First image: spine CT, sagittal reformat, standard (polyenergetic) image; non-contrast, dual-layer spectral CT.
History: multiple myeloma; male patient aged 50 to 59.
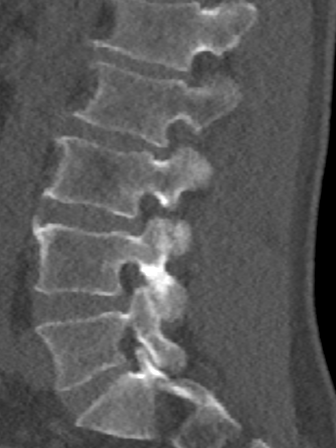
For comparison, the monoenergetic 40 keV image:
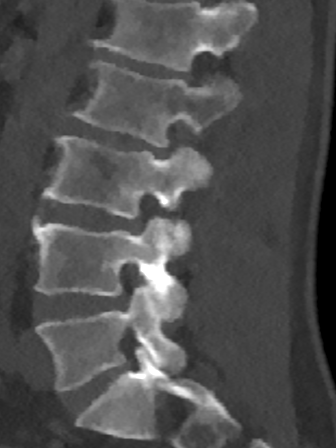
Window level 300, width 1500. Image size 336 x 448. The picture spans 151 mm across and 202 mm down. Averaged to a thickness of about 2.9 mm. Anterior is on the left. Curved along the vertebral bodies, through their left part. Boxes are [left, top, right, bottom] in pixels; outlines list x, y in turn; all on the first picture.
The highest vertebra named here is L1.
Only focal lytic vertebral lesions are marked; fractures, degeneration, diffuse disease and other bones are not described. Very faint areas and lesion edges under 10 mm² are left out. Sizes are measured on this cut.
The image shows L1 to L5.
Levels:
L1: [93, 0, 256, 70]; L2: [74, 62, 238, 147]; L3: [44, 137, 210, 253]; L4: [33, 217, 186, 320]; L5: [35, 287, 186, 389]
Recorded lesions:
14 x 7 mm focal lytic lesion, outline [94, 152, 97, 152, 99, 156, 106, 159, 108, 163, 107, 167, 111, 170, 109, 180, 102, 177, 102, 173, 98, 170, 95, 163, 90, 162, 94, 156]; mean about -10 HU.
In all, one focal lytic lesion on this image.